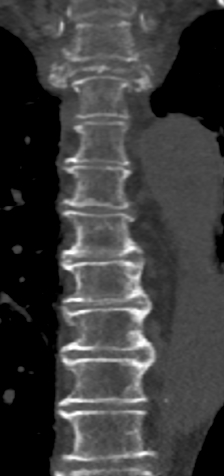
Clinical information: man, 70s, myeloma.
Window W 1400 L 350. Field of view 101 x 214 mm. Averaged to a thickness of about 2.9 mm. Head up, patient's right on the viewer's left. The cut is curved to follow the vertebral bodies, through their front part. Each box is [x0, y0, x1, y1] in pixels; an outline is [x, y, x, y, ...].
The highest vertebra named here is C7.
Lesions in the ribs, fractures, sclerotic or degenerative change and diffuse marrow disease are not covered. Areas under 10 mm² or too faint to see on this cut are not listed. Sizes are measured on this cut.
Coronal CT reformat of the spine, standard (polyenergetic) image; low-dose, no contrast.
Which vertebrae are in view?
Levels shown: C7 to T11.
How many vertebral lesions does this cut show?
Two lytic lesions.
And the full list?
15 by 10 mm lytic lesion, outline [109, 313, 122, 313, 129, 317, 125, 324, 125, 328, 119, 330, 116, 333, 115, 338, 111, 340, 107, 340, 102, 333].
13 by 8 mm lytic lesion, outline [110, 363, 116, 363, 118, 365, 118, 369, 125, 382, 125, 386, 122, 389, 111, 389, 108, 384, 111, 380, 110, 378, 102, 373, 102, 371, 111, 369].